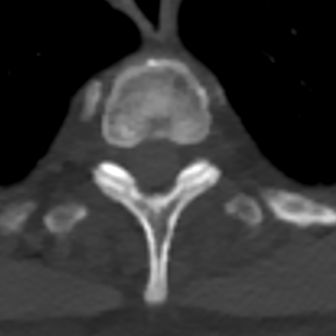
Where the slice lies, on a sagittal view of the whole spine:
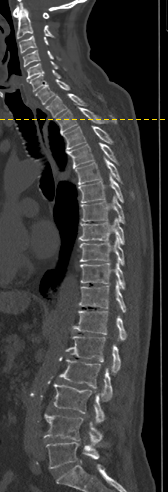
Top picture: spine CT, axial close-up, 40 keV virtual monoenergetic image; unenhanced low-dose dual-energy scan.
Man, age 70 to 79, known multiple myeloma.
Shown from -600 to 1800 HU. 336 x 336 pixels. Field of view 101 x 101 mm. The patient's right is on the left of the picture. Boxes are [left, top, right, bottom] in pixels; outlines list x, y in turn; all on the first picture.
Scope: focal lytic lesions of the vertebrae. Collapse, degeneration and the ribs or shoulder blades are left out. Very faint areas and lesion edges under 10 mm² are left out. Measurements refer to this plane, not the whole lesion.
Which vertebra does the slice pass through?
The slice cuts parts of T2 and T3.
The vertebra's cross-section is at [95, 60, 218, 303].
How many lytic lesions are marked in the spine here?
No focal lytic lesion is marked on this image.